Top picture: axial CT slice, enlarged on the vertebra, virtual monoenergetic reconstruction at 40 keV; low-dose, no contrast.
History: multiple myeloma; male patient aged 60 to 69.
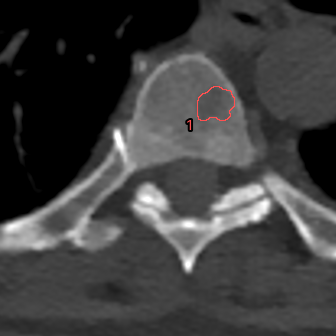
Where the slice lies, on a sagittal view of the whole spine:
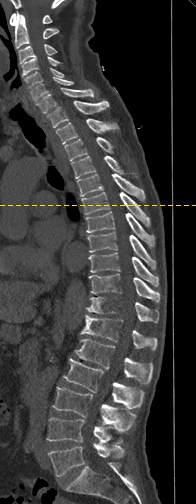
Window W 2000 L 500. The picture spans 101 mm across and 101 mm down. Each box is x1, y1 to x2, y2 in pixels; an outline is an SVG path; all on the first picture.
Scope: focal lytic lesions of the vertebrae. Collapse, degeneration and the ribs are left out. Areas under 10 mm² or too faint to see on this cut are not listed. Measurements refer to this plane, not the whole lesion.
Levels in the slice: T6 and T7.
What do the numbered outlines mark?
1. Lytic lesion, 12 x 10 mm, at x1=198 y1=87 x2=233 y2=119.